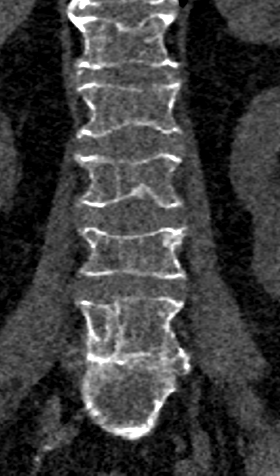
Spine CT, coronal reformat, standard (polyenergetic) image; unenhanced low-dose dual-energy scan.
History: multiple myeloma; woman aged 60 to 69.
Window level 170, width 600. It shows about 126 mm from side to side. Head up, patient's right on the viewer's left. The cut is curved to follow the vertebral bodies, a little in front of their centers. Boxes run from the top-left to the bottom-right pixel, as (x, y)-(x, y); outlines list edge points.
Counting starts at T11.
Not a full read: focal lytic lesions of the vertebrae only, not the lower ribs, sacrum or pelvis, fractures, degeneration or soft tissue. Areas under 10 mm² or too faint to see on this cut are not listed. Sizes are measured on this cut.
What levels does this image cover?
Vertebrae in view: T11 to L5.
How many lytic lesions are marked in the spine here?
Two focal osteolytic lesions.
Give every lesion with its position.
1.2 x 0.6 cm focal osteolytic lesion, at (91, 311)-(105, 336).
1.5 x 1.2 cm focal osteolytic lesion, at (129, 302)-(156, 331).